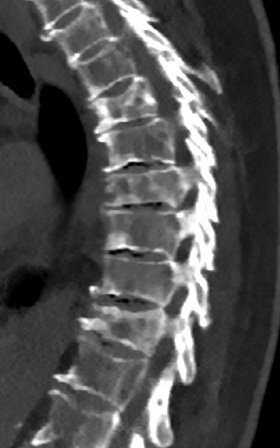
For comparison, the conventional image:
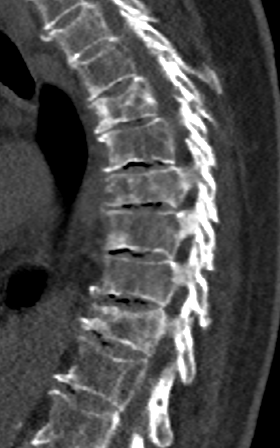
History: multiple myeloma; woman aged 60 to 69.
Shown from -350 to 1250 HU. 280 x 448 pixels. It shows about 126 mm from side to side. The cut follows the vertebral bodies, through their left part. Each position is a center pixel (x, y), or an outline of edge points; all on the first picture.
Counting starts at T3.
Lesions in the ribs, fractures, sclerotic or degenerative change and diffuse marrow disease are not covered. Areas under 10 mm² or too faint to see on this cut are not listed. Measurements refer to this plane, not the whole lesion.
Top picture: sagittal reconstruction of a spine CT, monoenergetic 40 keV image; low-dose, no contrast.
Levels shown: T3 to L1.
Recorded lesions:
Partly visible focal lytic lesion, outline (45, 0) (73, 0) (73, 3) (63, 4) (59, 9) (58, 14) (54, 18) (49, 18) (47, 15) (47, 8) (49, 6) (43, 3). Focal lytic lesion, 12 by 9 mm, at center (78, 37). Focal lytic lesion, 9 by 7 mm, at center (95, 69). Focal lytic lesion, 5 by 4 mm, at center (119, 46). 14 by 7 mm focal lytic lesion, at center (127, 106). 13 by 10 mm focal lytic lesion, outline (145, 133) (148, 133) (152, 138) (163, 143) (163, 147) (161, 151) (151, 152) (150, 155) (144, 153) (139, 157) (135, 150) (143, 151) (145, 149). Focal lytic lesion, 7 by 6 mm, at center (121, 185). 13 by 8 mm focal lytic lesion, at center (139, 231). Focal lytic lesion, 5 by 3 mm, at center (167, 272). Focal lytic lesion, 8 by 7 mm, at center (121, 329).
Total: ten focal lytic lesions.